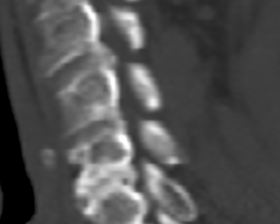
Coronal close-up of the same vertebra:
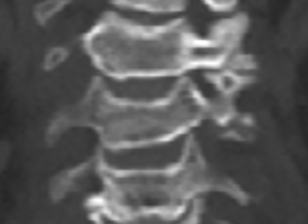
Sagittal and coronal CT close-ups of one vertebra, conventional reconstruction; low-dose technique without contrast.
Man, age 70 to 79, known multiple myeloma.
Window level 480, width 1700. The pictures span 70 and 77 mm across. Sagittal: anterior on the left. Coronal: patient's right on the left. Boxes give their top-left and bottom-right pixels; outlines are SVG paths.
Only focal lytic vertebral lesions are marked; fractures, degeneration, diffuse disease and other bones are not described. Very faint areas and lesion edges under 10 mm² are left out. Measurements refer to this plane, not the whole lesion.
Cervical spine.
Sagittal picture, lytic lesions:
No lytic lesion is recorded on this cut.
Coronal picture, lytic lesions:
5 x 3 mm focal lytic lesion, at x1=143 y1=193 x2=161 y2=205.